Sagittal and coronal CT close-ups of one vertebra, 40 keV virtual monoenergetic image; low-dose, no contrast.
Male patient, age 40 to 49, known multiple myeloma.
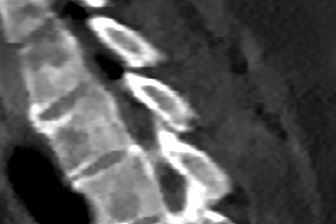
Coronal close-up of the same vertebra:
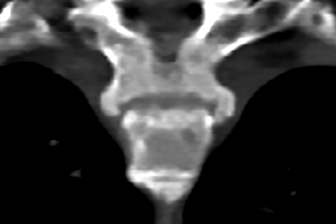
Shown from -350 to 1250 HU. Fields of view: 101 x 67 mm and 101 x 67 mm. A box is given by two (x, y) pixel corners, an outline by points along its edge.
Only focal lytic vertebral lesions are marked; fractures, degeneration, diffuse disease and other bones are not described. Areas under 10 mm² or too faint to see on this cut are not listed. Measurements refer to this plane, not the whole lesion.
Cervical and thoracic spine.
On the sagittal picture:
- Lytic lesion, 5 x 3 mm, at (53, 49)-(64, 66).
- Lytic lesion, 8 x 5 mm, outline (69, 127) (85, 132) (87, 137) (79, 144) (66, 140) (60, 129).
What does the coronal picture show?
Lytic lesion, 5 x 4 mm, at (180, 128)-(194, 143).
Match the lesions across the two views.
The lesion at (60, 127)-(87, 144) (sagittal) is the one at (180, 128)-(194, 143) (coronal): 8 mm front to back, 4 mm side to side, 5 mm tall.